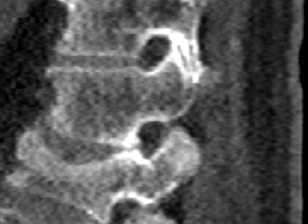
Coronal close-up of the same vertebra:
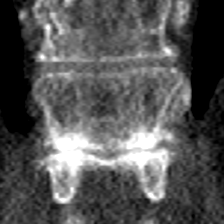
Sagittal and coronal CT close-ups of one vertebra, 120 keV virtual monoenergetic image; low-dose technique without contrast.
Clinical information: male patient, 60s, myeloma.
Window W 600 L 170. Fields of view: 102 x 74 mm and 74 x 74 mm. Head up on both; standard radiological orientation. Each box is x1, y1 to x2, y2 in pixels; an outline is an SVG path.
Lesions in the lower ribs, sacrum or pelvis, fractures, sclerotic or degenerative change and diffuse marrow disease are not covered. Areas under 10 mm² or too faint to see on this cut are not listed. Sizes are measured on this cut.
The pictures show the thoracic and lumbar spine.
Centered on T12. Also in view: T11, L1 and L2.
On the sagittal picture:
Partly shown focal osteolytic lesion, at x1=122 y1=0 x2=135 y2=16.
11 by 8 mm focal osteolytic lesion, at x1=107 y1=89 x2=137 y2=115.
8 by 4 mm focal osteolytic lesion, at x1=110 y1=169 x2=125 y2=191.
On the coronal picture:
Partly shown focal osteolytic lesion, at x1=139 y1=0 x2=157 y2=17.
12 by 5 mm focal osteolytic lesion, at x1=144 y1=78 x2=158 y2=115.
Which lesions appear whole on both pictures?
The lesion at x1=107 y1=89 x2=137 y2=115 (sagittal) is the one at x1=144 y1=78 x2=158 y2=115 (coronal): 10 mm front to back, 5 mm side to side, 12 mm tall.